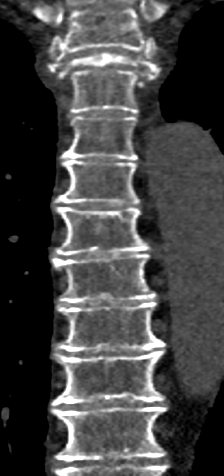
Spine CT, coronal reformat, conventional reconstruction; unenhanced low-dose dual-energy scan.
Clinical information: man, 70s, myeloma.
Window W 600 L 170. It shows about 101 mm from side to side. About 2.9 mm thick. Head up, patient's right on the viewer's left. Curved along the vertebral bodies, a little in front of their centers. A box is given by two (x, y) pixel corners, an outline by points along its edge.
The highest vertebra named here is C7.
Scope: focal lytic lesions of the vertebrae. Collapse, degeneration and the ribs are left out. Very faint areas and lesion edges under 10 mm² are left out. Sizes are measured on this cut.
Levels shown: C7 to T11.
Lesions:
Lytic lesion, 0.8 x 0.4 cm, at (116, 132)-(124, 149). Lytic lesion, 1.2 x 0.7 cm, at (129, 311)-(143, 338); about 60 HU inside. 1.1 x 0.6 cm lytic lesion, at (81, 420)-(105, 434); about 50 HU inside.
In all, three lytic lesions on this image.